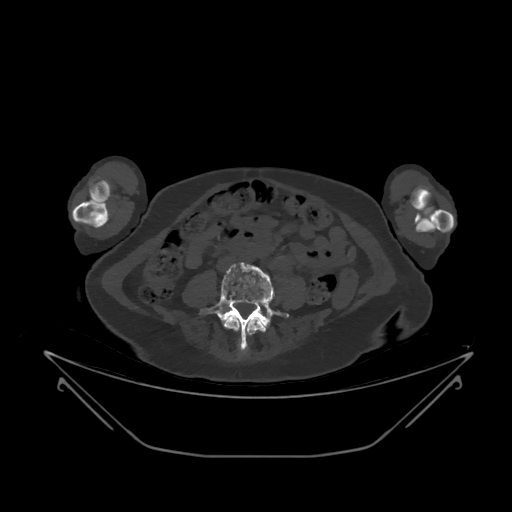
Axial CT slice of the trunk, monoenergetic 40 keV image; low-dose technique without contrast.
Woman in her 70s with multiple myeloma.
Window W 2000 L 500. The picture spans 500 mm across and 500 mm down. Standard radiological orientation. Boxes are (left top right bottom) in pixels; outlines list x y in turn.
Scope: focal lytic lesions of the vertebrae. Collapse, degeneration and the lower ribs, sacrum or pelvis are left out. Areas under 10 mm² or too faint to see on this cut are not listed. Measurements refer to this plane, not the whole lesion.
The slice lies in the lumbar spine.
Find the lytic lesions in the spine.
30 by 16 mm focal lytic lesion, seen as 4 separate areas, of which the first was measured, (232 269 260 285), (232 291 240 299), (227 291 231 299) and (258 288 263 291). 13 by 6 mm focal lytic lesion, at (259 304 266 315).
In all, two focal lytic lesions on this image. The largest measures 30 by 16 mm.